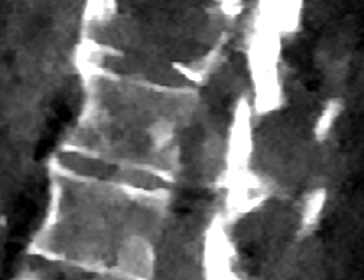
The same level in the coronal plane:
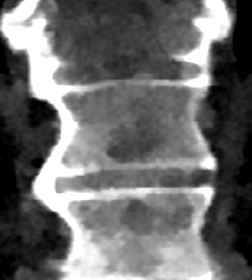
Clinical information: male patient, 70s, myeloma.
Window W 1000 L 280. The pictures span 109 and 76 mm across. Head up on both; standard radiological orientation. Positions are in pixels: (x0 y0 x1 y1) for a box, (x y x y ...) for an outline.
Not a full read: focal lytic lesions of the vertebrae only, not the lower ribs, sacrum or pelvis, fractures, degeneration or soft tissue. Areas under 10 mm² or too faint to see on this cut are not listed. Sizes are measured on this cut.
Spine CT, one level in sagittal and coronal reformats, virtual monoenergetic reconstruction at 40 keV; low-dose, no contrast.
Region: thoracic and lumbar spine.
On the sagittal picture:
Focal osteolytic lesion, partly visible, outline (117 0 210 0 204 8 207 28 198 37 198 42 208 45 209 50 187 63 159 58 157 55 162 49 154 43 152 33 141 33 140 23 130 12 119 13).
Focal osteolytic lesion, 14 by 10 mm, outline (116 120 149 122 143 129 149 136 144 153 138 153 129 142 128 130 121 139 112 141 108 138 111 132 105 126).
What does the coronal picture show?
Focal osteolytic lesion, partly visible, outline (41 0 47 0 53 15 58 11 55 0 200 0 200 9 185 0 181 3 185 10 179 14 160 12 148 28 134 13 127 39 96 56 78 58 68 53 69 38 59 50 55 49 55 34 45 29 48 14 39 10).
Focal osteolytic lesion, 18 by 11 mm, outline (137 120 157 121 145 133 147 137 155 140 151 150 140 152 134 149 126 155 131 160 114 160 107 153 111 140 116 138 111 132 117 128 132 128).
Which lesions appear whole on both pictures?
The lesion at (105 120 149 153) (sagittal) is the one at (107 120 157 161) (coronal): 13 mm front to back, 15 mm side to side, 12 mm tall.